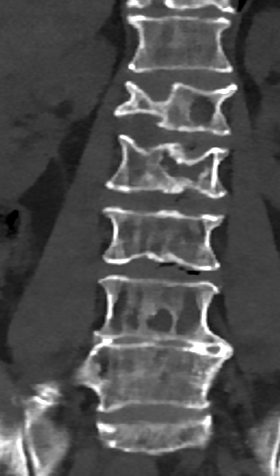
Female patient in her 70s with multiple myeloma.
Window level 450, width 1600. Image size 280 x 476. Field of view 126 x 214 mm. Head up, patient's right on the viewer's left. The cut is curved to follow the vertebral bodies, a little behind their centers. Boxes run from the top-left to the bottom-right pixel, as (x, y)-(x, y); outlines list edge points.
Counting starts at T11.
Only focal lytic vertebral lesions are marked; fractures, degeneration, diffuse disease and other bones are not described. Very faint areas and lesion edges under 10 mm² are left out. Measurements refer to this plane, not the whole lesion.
Coronal CT reformat of the spine, virtual monoenergetic reconstruction at 40 keV; non-contrast, dual-layer spectral CT.
Vertebrae in view: T11 to L5.
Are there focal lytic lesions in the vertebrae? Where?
[{"label": "focal lytic lesion", "size": "10 x 5 mm", "location": "(153, 49)-(171, 59)"},
{"label": "focal lytic lesion", "size": "9 x 6 mm", "location": "(160, 23)-(173, 41)"},
{"label": "focal lytic lesion", "size": "5 x 3 mm", "location": "(140, 100)-(147, 108)"},
{"label": "focal lytic lesion", "size": "15 x 11 mm", "location": "(190, 96)-(214, 125)"},
{"label": "focal lytic lesion", "size": "16 x 8 mm", "location": "(127, 150)-(145, 186)"},
{"label": "focal lytic lesion", "size": "24 x 13 mm", "location": "outline (164, 152) (167, 152) (177, 164) (190, 166) (204, 160) (211, 154) (212, 162) (210, 166) (205, 167) (197, 176) (196, 181) (190, 178) (177, 178) (170, 175) (160, 163)"},
{"label": "focal lytic lesion", "size": "12 x 9 mm", "location": "in 4 parts (size of the first), (179, 221)-(204, 241), (120, 219)-(134, 238), (124, 243)-(130, 254) and (152, 244)-(160, 251)"},
{"label": "focal lytic lesion", "size": "22 x 10 mm", "location": "in 3 parts (size of the first), (176, 287)-(199, 334), outline (122, 291) (125, 291) (126, 293) (126, 304) (136, 308) (138, 311) (136, 317) (138, 326) (136, 328) (129, 326) (127, 323) (128, 311) (125, 310) (121, 313) (121, 330) (115, 331) (109, 323) (114, 313) (114, 303) (118, 298) (118, 294) and (146, 309)-(171, 331)"},
{"label": "focal lytic lesion", "size": "13 x 7 mm", "location": "(94, 348)-(108, 376)"}]